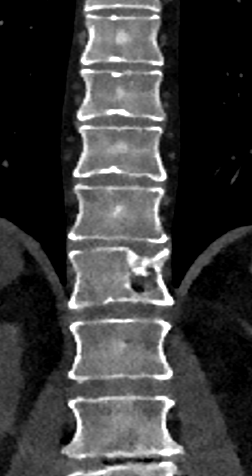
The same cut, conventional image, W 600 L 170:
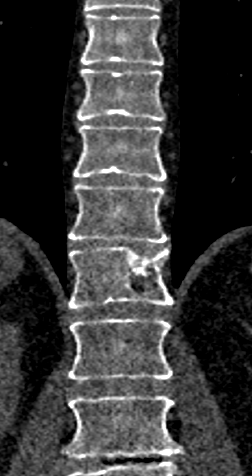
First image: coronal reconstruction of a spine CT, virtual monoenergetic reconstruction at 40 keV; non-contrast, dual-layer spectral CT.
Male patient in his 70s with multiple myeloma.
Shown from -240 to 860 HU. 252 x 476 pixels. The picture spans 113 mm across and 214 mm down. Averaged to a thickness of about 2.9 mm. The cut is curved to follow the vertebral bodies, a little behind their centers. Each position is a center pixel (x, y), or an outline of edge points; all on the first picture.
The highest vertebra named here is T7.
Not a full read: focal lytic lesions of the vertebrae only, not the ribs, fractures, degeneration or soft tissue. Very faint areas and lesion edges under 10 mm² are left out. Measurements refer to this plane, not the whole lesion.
Vertebrae in view: T7 to L3.
Spine lesions on this image:
Osteolytic lesion, 13 by 8 mm, outline (149, 268) (152, 268) (154, 271) (153, 279) (156, 285) (147, 283) (143, 286) (143, 291) (134, 290) (131, 286) (131, 278) (133, 276) (148, 276) (151, 273) (148, 270).
Summary: one osteolytic lesion.